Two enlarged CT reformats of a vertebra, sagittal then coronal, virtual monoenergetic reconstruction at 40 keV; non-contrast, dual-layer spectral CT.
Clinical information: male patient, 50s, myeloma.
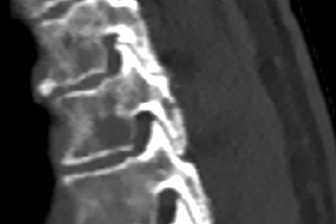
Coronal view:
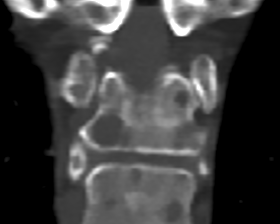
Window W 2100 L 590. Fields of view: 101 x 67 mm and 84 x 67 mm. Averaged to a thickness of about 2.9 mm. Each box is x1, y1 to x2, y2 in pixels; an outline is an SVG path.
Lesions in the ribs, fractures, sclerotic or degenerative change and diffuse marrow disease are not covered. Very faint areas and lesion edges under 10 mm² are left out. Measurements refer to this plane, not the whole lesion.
Region: thoracic spine.
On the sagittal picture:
6 x 4 mm focal lytic lesion, at x1=78 y1=53 x2=92 y2=71. 12 x 10 mm focal lytic lesion, at x1=95 y1=113 x2=129 y2=148.
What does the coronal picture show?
Focal lytic lesion, 12 x 10 mm, at x1=92 y1=109 x2=130 y2=145. Focal lytic lesion, 5 x 4 mm, at x1=174 y1=92 x2=186 y2=107. Focal lytic lesion, 7 x 4 mm, at x1=167 y1=200 x2=182 y2=221.
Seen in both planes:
Sagittal x1=95 y1=113 x2=129 y2=148 matches coronal x1=92 y1=109 x2=130 y2=145; AP 10 mm, transverse 12 mm, craniocaudal 11 mm.